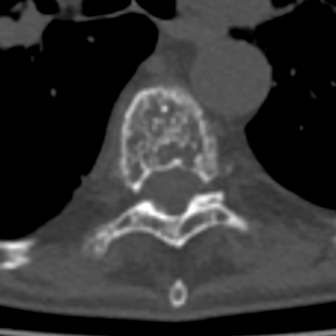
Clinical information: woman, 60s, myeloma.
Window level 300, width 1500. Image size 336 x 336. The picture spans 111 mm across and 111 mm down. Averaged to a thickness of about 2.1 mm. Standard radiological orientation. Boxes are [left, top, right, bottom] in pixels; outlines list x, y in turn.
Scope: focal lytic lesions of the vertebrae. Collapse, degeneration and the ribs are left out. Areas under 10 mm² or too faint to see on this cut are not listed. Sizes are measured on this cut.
Axial CT slice, enlarged on the vertebra, conventional image; low-dose technique without contrast.
The slice lies in the thoracic spine.
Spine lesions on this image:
Focal osteolytic lesion, 7 by 4 mm, in 2 parts (size of the first), [128, 131, 144, 152] and [131, 162, 142, 179]. Focal osteolytic lesion, 7 by 5 mm, in 2 parts (size of the first), [143, 101, 160, 120] and [165, 103, 175, 121]. 17 by 12 mm focal osteolytic lesion, outline [192, 121, 195, 122, 195, 132, 201, 139, 201, 151, 193, 157, 192, 166, 187, 166, 178, 155, 168, 161, 162, 161, 156, 154, 164, 145, 175, 143, 179, 147, 196, 148, 196, 142, 191, 137, 188, 128, 188, 124].
Summary: three focal osteolytic lesions. The largest measures 17 by 12 mm.